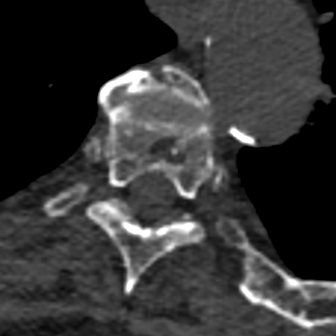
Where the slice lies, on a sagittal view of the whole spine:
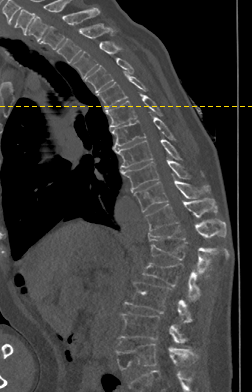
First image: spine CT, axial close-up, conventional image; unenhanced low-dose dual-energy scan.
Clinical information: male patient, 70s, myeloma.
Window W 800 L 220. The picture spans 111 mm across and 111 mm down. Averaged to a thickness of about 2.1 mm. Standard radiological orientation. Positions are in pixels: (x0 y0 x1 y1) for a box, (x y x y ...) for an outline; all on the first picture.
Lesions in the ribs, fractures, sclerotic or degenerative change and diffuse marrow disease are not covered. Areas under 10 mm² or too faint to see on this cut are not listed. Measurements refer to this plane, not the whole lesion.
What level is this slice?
The slice cuts parts of T5 and T6.
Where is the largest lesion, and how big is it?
13 mm focal lytic lesion, in 2 parts (size of the first), (148 136 185 162) and (180 172 194 186).
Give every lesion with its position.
- 6 mm focal lytic lesion, at (154 65 165 82).
- 6 mm focal lytic lesion, at (118 160 135 176).
- 13 mm focal lytic lesion, in 2 parts (size of the first), (148 136 185 162) and (180 172 194 186).